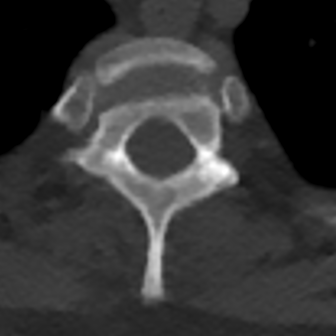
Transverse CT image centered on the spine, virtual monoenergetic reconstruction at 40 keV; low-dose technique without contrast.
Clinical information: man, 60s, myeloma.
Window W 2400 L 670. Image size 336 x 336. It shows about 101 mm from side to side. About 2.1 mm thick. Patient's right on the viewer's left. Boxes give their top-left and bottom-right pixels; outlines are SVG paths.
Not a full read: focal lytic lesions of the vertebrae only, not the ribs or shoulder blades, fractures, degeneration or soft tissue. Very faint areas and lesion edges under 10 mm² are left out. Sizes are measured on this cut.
Region: thoracic spine.
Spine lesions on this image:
No lytic lesion is recorded on this cut.